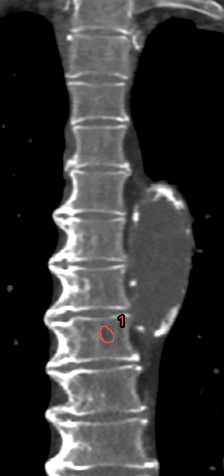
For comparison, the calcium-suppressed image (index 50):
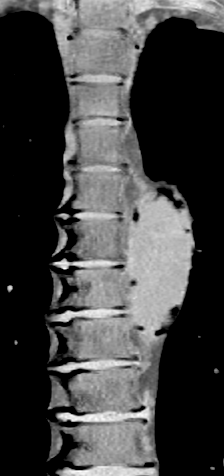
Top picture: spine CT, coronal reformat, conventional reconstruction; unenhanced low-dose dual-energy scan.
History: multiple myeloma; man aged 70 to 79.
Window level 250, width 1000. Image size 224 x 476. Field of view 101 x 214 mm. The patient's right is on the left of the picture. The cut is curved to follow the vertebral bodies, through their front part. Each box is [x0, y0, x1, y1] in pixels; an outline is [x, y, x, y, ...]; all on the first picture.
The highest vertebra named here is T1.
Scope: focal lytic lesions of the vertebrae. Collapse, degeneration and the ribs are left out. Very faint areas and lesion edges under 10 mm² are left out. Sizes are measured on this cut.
Levels shown: T1 to T10.
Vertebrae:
T1: [70, 0, 134, 32]; T2: [65, 35, 130, 78]; T3: [68, 81, 128, 122]; T4: [67, 125, 128, 167]; T5: [55, 170, 128, 214]; T6: [51, 217, 126, 260]; T7: [47, 265, 130, 314]; T8: [45, 314, 138, 366]; T9: [47, 365, 144, 415]; T10: [45, 417, 156, 469]
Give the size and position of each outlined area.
1. 7 by 5 mm focal osteolytic lesion, at [101, 327, 112, 341].